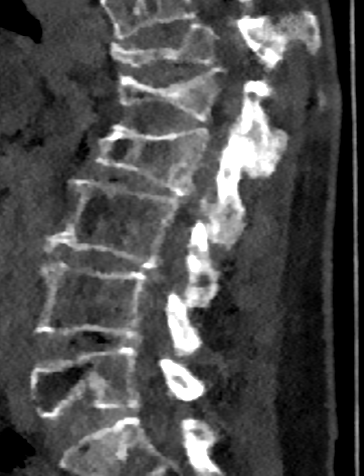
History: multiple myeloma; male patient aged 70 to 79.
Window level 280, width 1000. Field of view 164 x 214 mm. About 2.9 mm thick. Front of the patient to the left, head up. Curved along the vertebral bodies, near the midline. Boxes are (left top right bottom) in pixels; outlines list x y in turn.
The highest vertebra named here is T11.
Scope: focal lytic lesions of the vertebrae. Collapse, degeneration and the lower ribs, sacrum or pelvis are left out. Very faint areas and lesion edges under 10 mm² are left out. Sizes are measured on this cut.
Spine CT, sagittal reformat, virtual monoenergetic reconstruction at 40 keV; non-contrast, dual-layer spectral CT.
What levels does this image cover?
Vertebrae in view: T11 to L5.
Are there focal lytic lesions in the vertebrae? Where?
- Partly shown lytic lesion, in 2 parts, (146 0 156 10) and (126 4 133 13).
- 9 mm lytic lesion, at (190 91 206 103).
- 12 mm lytic lesion, in 2 parts (size of the first), (109 139 132 159) and (142 145 153 161).
- 34 mm lytic lesion, outline (101 195 104 195 108 211 112 215 121 209 114 205 116 202 147 202 154 208 147 209 142 215 147 219 128 219 122 222 124 224 122 226 108 226 116 222 106 221 101 215 97 218 92 235 119 231 134 236 123 240 123 243 136 246 112 246 88 241 92 238 81 230 83 227 81 213 89 200).
- 30 mm lytic lesion, outline (87 363 91 363 93 366 85 370 82 377 71 386 62 398 53 403 49 409 43 409 38 395 40 376 53 372 62 372 74 366 81 367).
- 11 mm lytic lesion, at (105 369 125 391).